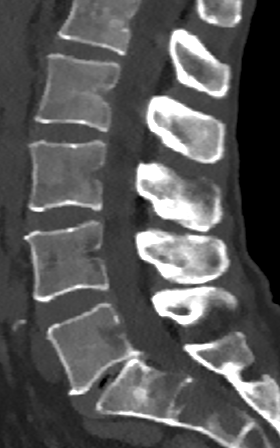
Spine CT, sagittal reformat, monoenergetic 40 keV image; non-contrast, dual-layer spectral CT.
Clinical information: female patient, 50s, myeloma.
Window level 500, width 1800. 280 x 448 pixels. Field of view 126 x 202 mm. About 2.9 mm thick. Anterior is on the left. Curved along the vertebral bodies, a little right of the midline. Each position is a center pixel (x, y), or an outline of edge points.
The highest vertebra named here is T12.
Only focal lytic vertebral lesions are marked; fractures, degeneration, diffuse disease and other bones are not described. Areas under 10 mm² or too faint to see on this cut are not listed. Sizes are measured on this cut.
Vertebrae in view: T12 to L5.
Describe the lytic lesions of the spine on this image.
8 x 6 mm osteolytic lesion, at center (49, 262).